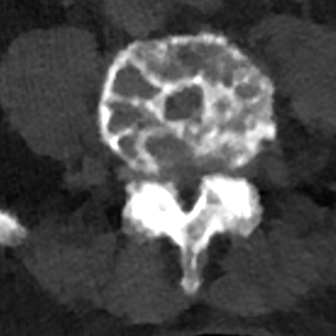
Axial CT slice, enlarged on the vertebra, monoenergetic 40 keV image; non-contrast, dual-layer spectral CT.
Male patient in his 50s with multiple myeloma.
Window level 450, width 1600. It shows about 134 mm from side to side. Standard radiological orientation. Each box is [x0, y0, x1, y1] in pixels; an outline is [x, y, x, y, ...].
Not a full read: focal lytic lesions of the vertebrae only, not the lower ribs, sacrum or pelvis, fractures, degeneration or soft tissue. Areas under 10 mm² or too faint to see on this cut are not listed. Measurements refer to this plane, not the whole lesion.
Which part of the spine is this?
Lumbar spine.
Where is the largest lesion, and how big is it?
Focal osteolytic lesion, 18 mm, seen as 2 separate areas, of which the first was measured, [113, 65, 157, 96] and outline [180, 46, 187, 46, 202, 58, 203, 65, 195, 73, 189, 64, 185, 64, 177, 56].
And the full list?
- Focal osteolytic lesion, 16 mm, seen as 2 separate areas, of which the first was measured, [109, 103, 144, 130] and [118, 136, 134, 157].
- Focal osteolytic lesion, 18 mm, seen as 2 separate areas, of which the first was measured, [113, 65, 157, 96] and outline [180, 46, 187, 46, 202, 58, 203, 65, 195, 73, 189, 64, 185, 64, 177, 56].